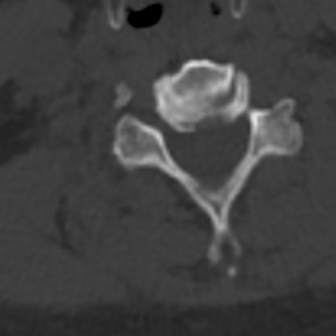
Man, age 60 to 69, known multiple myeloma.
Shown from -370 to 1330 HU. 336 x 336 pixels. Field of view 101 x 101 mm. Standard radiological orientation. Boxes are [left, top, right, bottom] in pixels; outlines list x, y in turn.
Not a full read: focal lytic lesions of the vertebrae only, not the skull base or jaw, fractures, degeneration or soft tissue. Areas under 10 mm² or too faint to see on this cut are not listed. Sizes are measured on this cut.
Axial CT of the spine, zoomed in, standard (polyenergetic) image; low-dose, no contrast.
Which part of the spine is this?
Region: cervical spine.
The slice cuts parts of C5 and C6.
The vertebra's cross-section is at [114, 74, 302, 274].
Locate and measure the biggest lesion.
No lytic lesion is recorded on this cut.